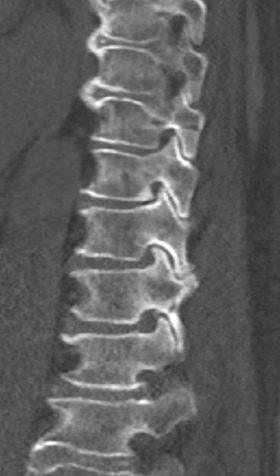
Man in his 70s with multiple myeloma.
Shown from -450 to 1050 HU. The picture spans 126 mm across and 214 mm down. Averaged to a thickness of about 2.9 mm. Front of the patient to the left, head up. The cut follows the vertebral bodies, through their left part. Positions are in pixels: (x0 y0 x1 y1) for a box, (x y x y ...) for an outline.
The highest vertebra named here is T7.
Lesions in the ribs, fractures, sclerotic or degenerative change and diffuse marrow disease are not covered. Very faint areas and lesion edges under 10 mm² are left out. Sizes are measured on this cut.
Sagittal reconstruction of a spine CT, conventional reconstruction; unenhanced low-dose dual-energy scan.
Levels shown: T7 to L3.
Vertebrae:
T7: (90 0 206 42)
T8: (84 29 206 100)
T9: (81 92 204 157)
T10: (82 136 198 217)
T11: (75 189 191 276)
T12: (71 248 197 348)
L1: (61 317 176 390)
L2: (31 386 195 455)
L3: (27 461 185 475)
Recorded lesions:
| Finding | Size | Location |
|---|---|---|
| focal osteolytic lesion | 5 mm | (164 221 174 229) |
| focal osteolytic lesion | 8 mm | (157 284 174 296) |